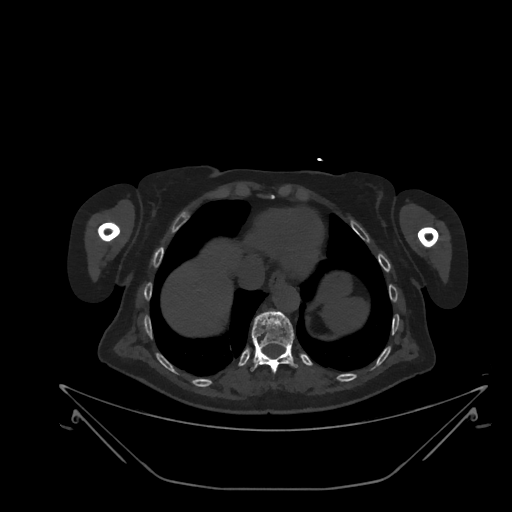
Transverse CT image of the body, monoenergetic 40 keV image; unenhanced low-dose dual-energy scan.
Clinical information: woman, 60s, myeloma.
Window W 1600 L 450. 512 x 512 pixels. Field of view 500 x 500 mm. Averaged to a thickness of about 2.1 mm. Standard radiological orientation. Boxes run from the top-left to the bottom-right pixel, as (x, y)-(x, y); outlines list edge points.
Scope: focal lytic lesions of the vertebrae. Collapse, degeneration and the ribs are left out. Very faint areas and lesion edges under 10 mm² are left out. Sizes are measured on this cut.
Region: thoracic spine.
Lesions:
| Finding | Size | Location |
|---|---|---|
| osteolytic lesion | 15 x 6 mm | seen as 4 separate areas, of which the first was measured, (257, 331)-(266, 343), (261, 325)-(266, 328), (281, 333)-(286, 336) and (280, 328)-(284, 330) |